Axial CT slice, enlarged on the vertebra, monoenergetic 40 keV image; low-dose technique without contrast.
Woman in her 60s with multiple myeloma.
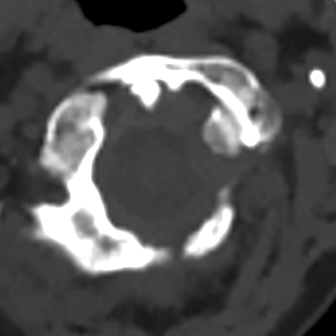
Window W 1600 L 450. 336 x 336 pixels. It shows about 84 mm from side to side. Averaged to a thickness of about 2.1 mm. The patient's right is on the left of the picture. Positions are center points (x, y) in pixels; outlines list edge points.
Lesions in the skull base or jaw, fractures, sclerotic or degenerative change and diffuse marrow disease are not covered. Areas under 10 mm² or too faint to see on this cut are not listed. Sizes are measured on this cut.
This is C1.
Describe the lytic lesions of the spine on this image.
No lytic lesion was outlined on this cut.